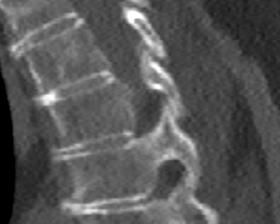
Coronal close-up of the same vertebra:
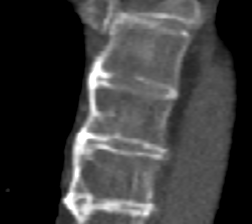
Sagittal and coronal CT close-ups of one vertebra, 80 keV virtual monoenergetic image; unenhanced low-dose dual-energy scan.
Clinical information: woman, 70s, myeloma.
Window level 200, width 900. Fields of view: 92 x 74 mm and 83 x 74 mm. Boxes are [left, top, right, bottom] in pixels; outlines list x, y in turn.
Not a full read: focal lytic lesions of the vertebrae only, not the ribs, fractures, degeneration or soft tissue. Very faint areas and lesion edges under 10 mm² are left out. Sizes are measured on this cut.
Thoracic spine.
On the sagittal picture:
Focal osteolytic lesion, 10 by 6 mm, at [35, 51, 54, 78].
Focal osteolytic lesion, 5 by 3 mm, at [67, 116, 79, 126].
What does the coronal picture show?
Focal osteolytic lesion, 13 by 7 mm, at [104, 55, 142, 77].
Focal osteolytic lesion, 14 by 6 mm, seen as 2 separate areas, of which the first was measured, outline [88, 160, 92, 161, 100, 172, 97, 181, 108, 192, 105, 197, 97, 197, 81, 174, 84, 163] and [124, 168, 134, 186].
Focal osteolytic lesion, partly visible, at [90, 213, 128, 223].
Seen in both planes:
The lesion at [35, 51, 54, 78] (sagittal) is the one at [104, 55, 142, 77] (coronal): 6 mm front to back, 13 mm side to side, 9 mm tall.